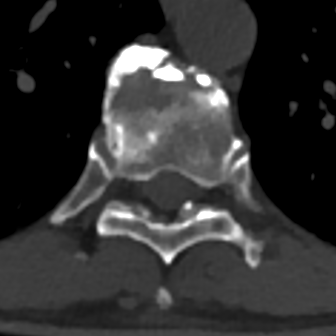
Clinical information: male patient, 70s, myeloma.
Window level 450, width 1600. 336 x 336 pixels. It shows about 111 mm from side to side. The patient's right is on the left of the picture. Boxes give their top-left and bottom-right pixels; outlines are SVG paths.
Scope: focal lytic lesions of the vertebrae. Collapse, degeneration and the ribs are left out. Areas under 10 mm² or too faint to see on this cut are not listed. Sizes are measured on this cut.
Spine CT, axial close-up, virtual monoenergetic reconstruction at 40 keV; low-dose, no contrast.
The slice lies in the thoracic spine.
Level: T9.
The vertebra's cross-section is at x1=97 y1=46 x2=262 y2=265.
Spine lesions on this image:
No lytic lesion was outlined on this cut.